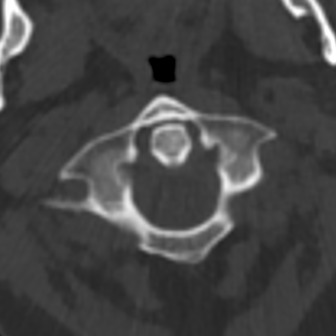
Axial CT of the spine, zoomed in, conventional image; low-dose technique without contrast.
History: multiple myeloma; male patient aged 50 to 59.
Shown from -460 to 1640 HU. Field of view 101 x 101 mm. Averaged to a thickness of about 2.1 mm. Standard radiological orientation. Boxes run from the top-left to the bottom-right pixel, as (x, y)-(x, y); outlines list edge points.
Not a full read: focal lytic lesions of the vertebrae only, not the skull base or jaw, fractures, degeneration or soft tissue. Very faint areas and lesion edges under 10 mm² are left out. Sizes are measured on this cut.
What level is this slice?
Levels in the slice: C1 and C2.
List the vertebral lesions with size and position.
No lytic lesion is recorded on this cut.